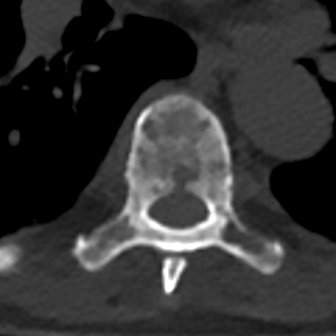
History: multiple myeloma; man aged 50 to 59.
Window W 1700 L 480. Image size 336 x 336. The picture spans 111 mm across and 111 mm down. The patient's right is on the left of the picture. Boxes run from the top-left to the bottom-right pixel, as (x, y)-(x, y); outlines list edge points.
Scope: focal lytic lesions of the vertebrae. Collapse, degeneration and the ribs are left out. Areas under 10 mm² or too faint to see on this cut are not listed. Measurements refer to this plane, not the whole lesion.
Transverse CT image centered on the spine, monoenergetic 40 keV image; non-contrast, dual-layer spectral CT.
Thoracic spine.
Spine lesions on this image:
Focal osteolytic lesion, 6 mm, at (143, 120)-(156, 138). 10 mm focal osteolytic lesion, outline (181, 165) (185, 165) (194, 173) (197, 169) (198, 177) (188, 179) (183, 189) (175, 189) (176, 183) (171, 172) (177, 171).
Total: two focal osteolytic lesions. Largest: 10 mm.